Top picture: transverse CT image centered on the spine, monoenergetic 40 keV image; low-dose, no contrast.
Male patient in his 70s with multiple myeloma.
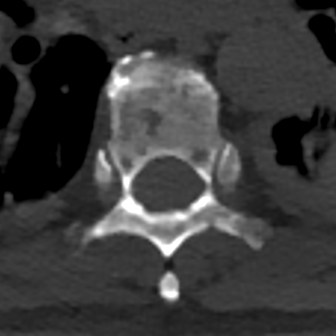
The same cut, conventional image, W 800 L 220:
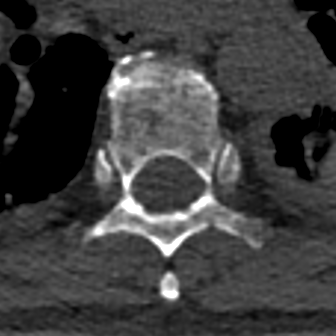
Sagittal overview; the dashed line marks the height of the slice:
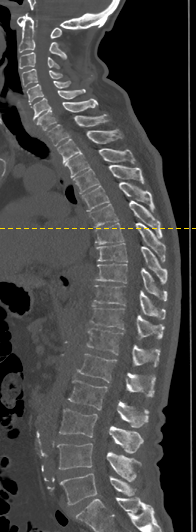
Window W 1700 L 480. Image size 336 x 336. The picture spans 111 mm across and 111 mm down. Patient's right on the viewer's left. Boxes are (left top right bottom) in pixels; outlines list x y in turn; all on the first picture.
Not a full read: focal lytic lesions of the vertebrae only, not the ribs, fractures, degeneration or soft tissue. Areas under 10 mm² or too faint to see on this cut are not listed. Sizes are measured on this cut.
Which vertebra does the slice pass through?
Levels in the slice: T6 and T7.
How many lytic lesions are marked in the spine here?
Two lytic lesions.
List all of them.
- 0.9 x 0.5 cm lytic lesion, at (144 109 160 134).
- 0.5 x 0.4 cm lytic lesion, at (192 148 207 161).